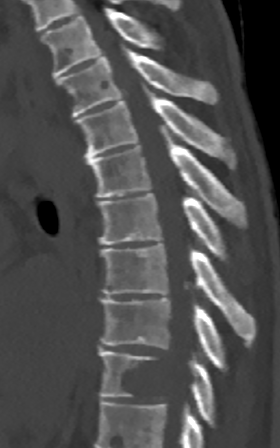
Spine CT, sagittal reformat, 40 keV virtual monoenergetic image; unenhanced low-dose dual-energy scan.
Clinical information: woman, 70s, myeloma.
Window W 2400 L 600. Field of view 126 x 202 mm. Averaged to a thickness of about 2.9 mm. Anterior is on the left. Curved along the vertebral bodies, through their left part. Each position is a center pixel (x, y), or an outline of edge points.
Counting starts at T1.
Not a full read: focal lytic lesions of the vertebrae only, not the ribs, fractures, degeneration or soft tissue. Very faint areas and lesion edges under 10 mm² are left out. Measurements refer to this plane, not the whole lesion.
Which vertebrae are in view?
Vertebrae in view: T1 to T10.
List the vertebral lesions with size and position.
- 10 by 6 mm osteolytic lesion, at center (65, 58).
- 7 by 5 mm osteolytic lesion, at center (82, 96).
- 12 by 8 mm osteolytic lesion, at center (99, 135).
- 7 by 5 mm osteolytic lesion, at center (109, 169).
- 31 by 16 mm osteolytic lesion, outline (165, 355) (178, 355) (184, 360) (174, 378) (152, 383) (144, 395) (134, 395) (121, 388) (121, 374) (132, 366) (134, 361) (150, 361).
- Partly shown osteolytic lesion, at center (116, 440).